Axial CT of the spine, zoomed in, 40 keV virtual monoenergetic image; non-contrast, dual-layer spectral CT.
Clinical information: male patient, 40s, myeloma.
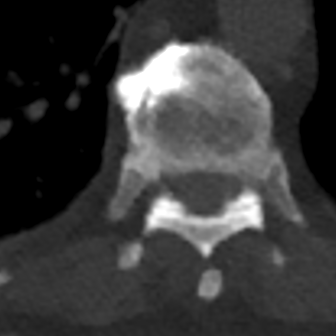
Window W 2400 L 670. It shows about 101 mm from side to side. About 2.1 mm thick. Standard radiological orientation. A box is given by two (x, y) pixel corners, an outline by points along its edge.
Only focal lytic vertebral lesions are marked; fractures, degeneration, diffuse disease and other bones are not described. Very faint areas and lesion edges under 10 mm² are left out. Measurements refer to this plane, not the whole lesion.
The slice lies in the thoracic spine.
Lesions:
No lytic lesion was outlined on this cut.